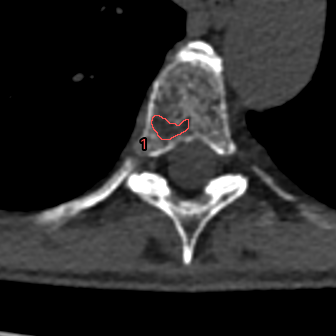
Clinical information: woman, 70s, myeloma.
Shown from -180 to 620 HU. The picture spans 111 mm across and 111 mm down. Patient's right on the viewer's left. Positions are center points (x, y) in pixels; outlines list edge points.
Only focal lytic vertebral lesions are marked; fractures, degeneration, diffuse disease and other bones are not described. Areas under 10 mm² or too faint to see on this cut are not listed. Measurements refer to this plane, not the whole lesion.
Axial CT of the spine, zoomed in, standard (polyenergetic) image; non-contrast, dual-layer spectral CT.
Thoracic spine.
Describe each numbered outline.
1. 12 mm lytic lesion, at center (169, 127).